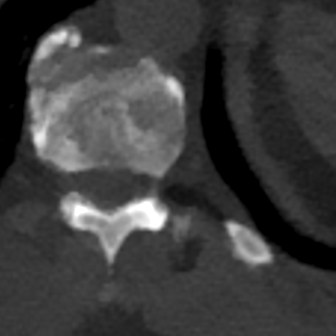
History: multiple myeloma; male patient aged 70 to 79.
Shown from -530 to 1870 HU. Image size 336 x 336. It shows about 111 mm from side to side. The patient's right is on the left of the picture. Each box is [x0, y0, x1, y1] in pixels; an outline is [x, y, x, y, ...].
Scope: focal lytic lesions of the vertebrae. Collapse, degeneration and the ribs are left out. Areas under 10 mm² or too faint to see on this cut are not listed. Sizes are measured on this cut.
Axial CT of the spine, zoomed in, virtual monoenergetic reconstruction at 40 keV; unenhanced low-dose dual-energy scan.
The slice lies in the thoracic spine.
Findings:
No focal lytic lesion is marked on this image.